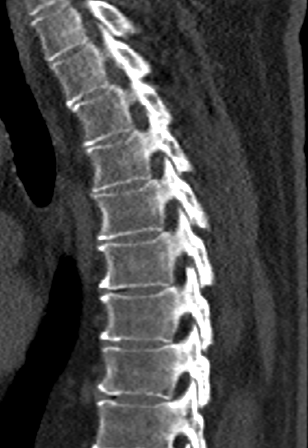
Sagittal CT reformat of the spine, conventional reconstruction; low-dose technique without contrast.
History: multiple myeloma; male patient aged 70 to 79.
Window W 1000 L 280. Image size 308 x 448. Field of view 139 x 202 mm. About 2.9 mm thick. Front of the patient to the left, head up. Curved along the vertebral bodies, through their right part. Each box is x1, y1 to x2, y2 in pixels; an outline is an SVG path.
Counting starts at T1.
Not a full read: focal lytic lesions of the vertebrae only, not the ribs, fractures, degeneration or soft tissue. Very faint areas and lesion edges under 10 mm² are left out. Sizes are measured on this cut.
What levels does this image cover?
Levels shown: T1 to T10.
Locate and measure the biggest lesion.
Lytic lesion, 4 x 2 mm, at x1=46 y1=41 x2=55 y2=46.